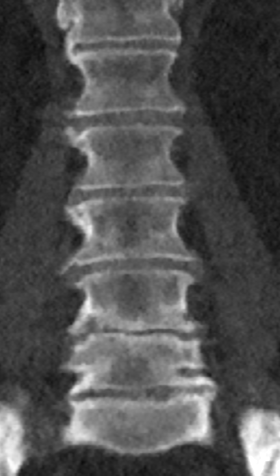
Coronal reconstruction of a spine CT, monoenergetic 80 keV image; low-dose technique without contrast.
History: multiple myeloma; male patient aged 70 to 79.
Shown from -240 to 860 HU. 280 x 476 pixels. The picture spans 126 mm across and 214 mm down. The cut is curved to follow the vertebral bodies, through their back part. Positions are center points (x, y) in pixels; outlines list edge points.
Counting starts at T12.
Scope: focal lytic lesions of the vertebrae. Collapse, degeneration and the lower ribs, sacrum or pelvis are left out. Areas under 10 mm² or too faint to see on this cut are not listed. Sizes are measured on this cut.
Vertebrae in view: T12 to L5.
Spine lesions on this image:
No lytic lesion is recorded on this cut.